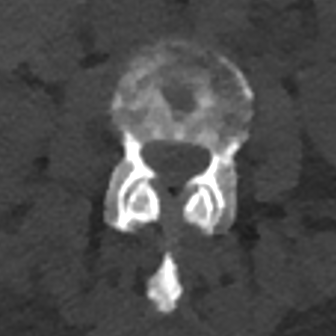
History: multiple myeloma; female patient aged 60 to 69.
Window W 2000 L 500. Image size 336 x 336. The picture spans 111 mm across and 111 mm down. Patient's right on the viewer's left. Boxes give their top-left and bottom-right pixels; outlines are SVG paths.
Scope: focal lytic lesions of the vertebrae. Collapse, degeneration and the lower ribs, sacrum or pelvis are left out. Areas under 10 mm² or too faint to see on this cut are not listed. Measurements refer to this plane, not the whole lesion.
Axial CT of the spine, zoomed in, 40 keV virtual monoenergetic image; non-contrast, dual-layer spectral CT.
Region: lumbar spine.
Vertebra: x1=103 y1=42 x2=250 y2=230.
Recorded lesions:
21 x 9 mm focal lytic lesion, seen as 2 separate areas, of which the first was measured, outline M208 54L232 72L233 82L238 87L237 94L241 96L240 101L224 97L228 92L226 89H223L221 94L213 90L210 84L212 76L210 70L195 63L196 57L205 59Z and x1=222 y1=113 x2=235 y2=124.
Total: one focal lytic lesion.